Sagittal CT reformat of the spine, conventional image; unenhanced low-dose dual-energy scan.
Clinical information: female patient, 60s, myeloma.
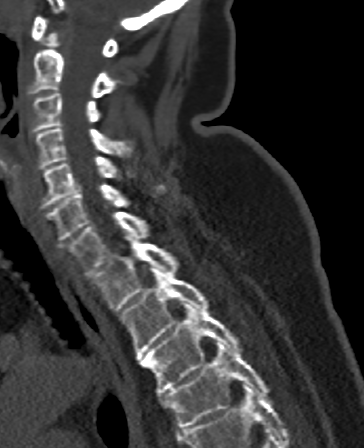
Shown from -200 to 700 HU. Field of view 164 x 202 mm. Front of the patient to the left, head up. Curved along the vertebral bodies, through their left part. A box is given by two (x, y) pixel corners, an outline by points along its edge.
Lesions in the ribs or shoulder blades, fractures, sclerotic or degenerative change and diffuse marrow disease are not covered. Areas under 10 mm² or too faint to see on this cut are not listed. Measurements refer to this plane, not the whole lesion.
Levels shown: C1 to T6.
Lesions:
| Finding | Size | Location |
|---|---|---|
| lytic lesion | 5 by 3 mm | (39, 102)-(48, 108) |
| lytic lesion | 9 by 4 mm | (60, 210)-(70, 228) |
| lytic lesion | 5 by 3 mm | (85, 253)-(92, 264) |
| lytic lesion | 7 by 5 mm | (113, 261)-(126, 271) |
| lytic lesion | 20 by 12 mm | outline (201, 380) (207, 380) (213, 386) (214, 395) (205, 388) (200, 397) (202, 409) (193, 413) (192, 417) (189, 419) (186, 419) (186, 413) (180, 403) (180, 393) (190, 394) (197, 382) |